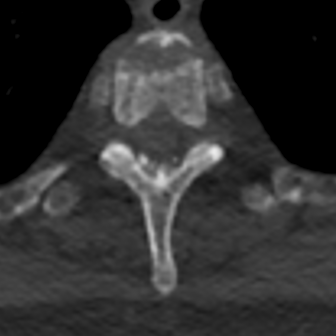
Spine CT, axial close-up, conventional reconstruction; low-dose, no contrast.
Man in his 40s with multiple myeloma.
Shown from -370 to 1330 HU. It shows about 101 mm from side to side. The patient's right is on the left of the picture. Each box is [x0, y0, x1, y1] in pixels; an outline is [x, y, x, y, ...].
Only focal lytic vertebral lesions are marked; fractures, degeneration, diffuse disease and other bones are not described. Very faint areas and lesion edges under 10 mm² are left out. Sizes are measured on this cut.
Region: thoracic spine.
The vertebra's cross-section is at [102, 60, 221, 293].
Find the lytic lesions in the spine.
No lytic lesion was outlined on this cut.